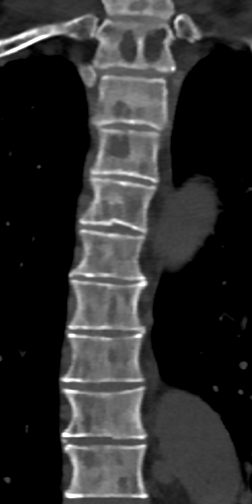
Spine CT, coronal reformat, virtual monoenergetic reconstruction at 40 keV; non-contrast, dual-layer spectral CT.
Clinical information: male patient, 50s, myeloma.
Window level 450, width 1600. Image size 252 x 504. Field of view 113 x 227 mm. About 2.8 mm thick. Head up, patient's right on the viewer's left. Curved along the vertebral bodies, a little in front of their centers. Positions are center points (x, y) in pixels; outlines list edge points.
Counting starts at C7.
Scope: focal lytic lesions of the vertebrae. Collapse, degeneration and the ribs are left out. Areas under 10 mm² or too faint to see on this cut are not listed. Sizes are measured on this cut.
Levels shown: C7 to T9.
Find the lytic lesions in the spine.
- 16 x 9 mm osteolytic lesion, in 2 parts (size of the first), center (155, 45) and center (127, 45).
- 8 x 6 mm osteolytic lesion, at center (121, 108).
- 12 x 9 mm osteolytic lesion, at center (118, 145).
- 13 x 7 mm osteolytic lesion, in 3 parts (size of the first), center (132, 209), center (102, 210) and center (116, 211).
- 6 x 2 mm osteolytic lesion, at center (112, 304).
- 7 x 4 mm osteolytic lesion, at center (112, 354).
- 8 x 4 mm osteolytic lesion, at center (86, 422).
- 10 x 7 mm osteolytic lesion, at center (88, 458).
- 9 x 8 mm osteolytic lesion, at center (127, 483).